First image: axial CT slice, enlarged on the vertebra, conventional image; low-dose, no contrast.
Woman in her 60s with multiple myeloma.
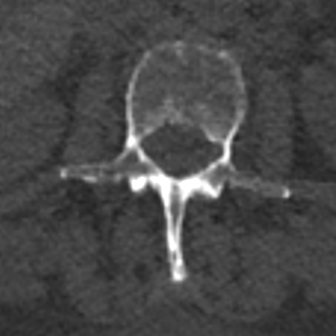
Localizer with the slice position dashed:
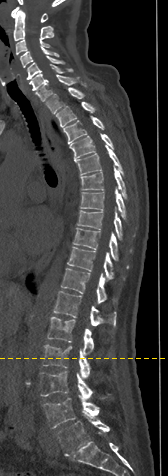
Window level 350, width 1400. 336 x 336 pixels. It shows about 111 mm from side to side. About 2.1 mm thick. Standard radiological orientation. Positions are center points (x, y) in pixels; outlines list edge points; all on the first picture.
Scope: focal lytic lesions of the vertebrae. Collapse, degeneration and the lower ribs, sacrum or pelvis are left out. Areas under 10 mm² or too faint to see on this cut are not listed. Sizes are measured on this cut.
This is L2.
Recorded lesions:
8 x 7 mm focal lytic lesion, at center (190, 70). Focal lytic lesion, 8 x 6 mm, at center (221, 70).
Total: two focal lytic lesions.